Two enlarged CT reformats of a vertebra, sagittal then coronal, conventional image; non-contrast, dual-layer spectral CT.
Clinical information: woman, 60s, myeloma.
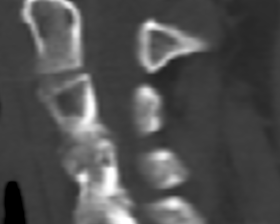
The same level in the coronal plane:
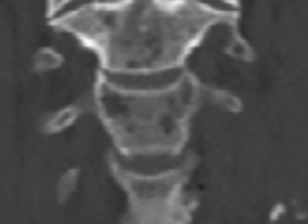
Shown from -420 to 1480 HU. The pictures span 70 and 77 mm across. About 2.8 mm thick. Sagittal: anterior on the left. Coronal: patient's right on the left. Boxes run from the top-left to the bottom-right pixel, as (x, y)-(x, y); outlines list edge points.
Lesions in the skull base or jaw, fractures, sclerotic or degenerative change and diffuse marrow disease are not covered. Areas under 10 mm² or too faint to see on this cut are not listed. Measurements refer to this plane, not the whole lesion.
The pictures show the cervical spine.
Centered on C3. Also in view: C2, C4 and C5.
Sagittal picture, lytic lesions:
0.5 x 0.4 cm lytic lesion, at (57, 93)-(75, 112).
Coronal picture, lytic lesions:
0.7 x 0.5 cm lytic lesion, at (102, 95)-(127, 115). Lytic lesion, 0.4 x 0.3 cm, at (159, 117)-(172, 132).
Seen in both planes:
The lesion at (57, 93)-(75, 112) (sagittal) is the one at (102, 95)-(127, 115) (coronal): 5 mm front to back, 6 mm side to side, 5 mm tall.